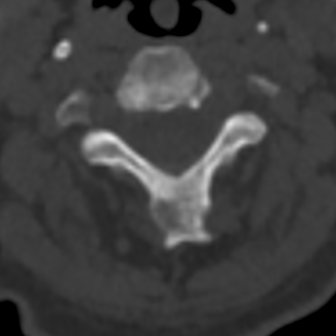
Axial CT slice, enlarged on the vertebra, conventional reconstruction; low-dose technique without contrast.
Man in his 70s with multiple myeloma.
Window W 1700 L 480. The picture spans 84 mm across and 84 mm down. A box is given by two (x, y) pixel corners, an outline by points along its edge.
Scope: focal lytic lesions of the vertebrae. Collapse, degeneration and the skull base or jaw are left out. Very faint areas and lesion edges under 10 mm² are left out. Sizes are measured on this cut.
This is C2.
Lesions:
No lytic lesion is recorded on this cut.